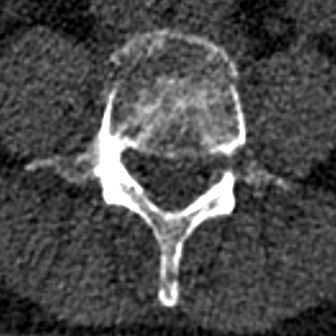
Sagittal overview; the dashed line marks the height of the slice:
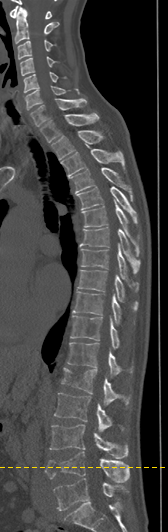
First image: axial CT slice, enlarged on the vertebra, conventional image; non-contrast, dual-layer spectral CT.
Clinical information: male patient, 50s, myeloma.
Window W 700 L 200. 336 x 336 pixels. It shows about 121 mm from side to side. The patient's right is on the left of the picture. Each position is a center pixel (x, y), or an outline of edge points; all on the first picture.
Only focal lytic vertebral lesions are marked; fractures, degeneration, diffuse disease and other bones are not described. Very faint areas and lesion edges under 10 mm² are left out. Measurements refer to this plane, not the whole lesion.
The slice passes through L4.
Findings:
- Osteolytic lesion, 46 by 23 mm, outline (166, 38) (202, 44) (208, 62) (223, 60) (226, 63) (226, 80) (221, 65) (199, 82) (179, 76) (175, 71) (162, 74) (154, 80) (157, 89) (154, 101) (151, 102) (149, 92) (142, 88) (131, 105) (131, 112) (114, 124) (112, 104) (124, 81) (117, 78) (120, 55) (130, 57) (134, 65) (145, 49) (148, 56) (156, 50) (159, 56) (166, 49); about 60 HU inside.
- Osteolytic lesion, 19 by 13 mm, seen as 2 separate areas, of which the first was measured, outline (182, 117) (183, 126) (180, 131) (183, 133) (186, 130) (187, 122) (188, 127) (198, 133) (200, 148) (195, 151) (190, 146) (184, 146) (179, 152) (177, 149) (174, 150) (170, 143) (167, 146) (167, 155) (163, 146) (160, 146) (160, 153) (164, 158) (161, 158) (156, 152) (154, 155) (153, 146) (148, 144) (153, 132) (159, 132) (162, 138) (166, 134) (166, 129) (172, 124) (178, 125) and center (134, 132); about 60 HU inside.